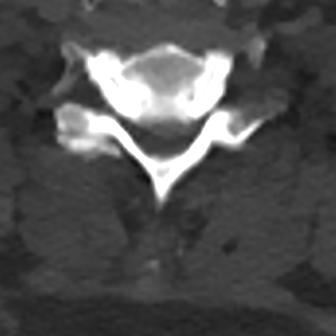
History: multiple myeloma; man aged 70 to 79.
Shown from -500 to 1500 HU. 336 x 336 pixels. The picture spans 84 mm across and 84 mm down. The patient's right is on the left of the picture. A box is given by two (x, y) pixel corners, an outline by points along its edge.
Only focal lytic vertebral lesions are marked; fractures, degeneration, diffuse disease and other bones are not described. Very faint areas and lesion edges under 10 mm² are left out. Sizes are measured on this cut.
Axial CT slice, enlarged on the vertebra, 40 keV virtual monoenergetic image; low-dose, no contrast.
Cervical spine.
Lesions:
No lytic lesion is recorded on this cut.